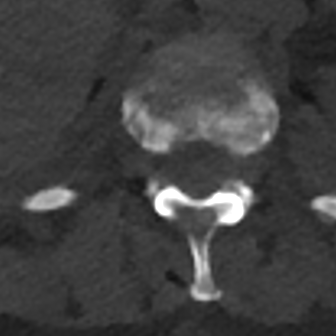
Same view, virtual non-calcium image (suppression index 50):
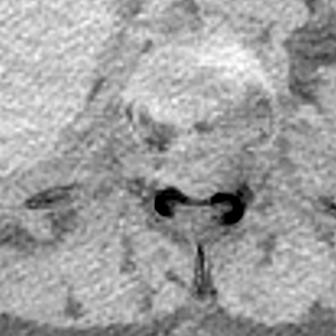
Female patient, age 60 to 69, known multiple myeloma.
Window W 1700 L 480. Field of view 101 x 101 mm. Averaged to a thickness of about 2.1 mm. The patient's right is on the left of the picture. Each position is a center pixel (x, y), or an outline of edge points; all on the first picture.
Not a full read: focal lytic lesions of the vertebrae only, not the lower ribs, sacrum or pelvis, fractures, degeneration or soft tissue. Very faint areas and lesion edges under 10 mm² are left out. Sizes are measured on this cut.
First image: spine CT, axial close-up, monoenergetic 40 keV image; unenhanced low-dose dual-energy scan.
Region: thoracic spine.
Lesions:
[{"label": "focal lytic lesion", "size": "11 mm", "location": "center (195, 222)"}]